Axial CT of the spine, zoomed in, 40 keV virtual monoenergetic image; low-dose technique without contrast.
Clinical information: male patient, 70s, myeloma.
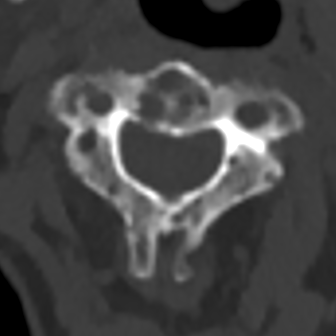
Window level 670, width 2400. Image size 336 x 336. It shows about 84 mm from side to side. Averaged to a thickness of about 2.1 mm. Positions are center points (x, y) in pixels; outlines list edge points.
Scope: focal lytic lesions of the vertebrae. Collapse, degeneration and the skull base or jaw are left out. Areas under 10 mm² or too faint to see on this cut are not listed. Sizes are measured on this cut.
Level: C2.
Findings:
- Focal osteolytic lesion, 18 x 12 mm, outline (170, 70) (176, 70) (196, 86) (209, 99) (209, 105) (195, 102) (190, 107) (189, 115) (182, 116) (179, 114) (179, 96) (161, 90) (158, 95) (162, 103) (161, 116) (156, 120) (143, 118) (140, 114) (140, 95) (151, 92) (156, 79).